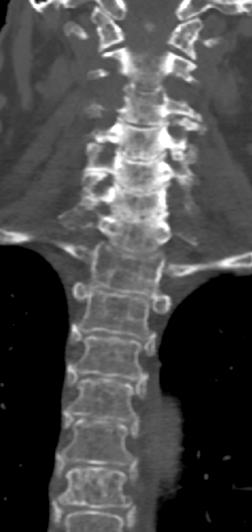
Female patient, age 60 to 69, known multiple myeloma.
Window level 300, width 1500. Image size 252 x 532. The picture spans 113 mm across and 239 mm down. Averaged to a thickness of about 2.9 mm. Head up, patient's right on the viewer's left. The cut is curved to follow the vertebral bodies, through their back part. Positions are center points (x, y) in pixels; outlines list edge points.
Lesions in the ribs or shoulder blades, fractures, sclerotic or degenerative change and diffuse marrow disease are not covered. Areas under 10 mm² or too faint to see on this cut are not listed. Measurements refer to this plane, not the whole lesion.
Spine CT, coronal reformat, standard (polyenergetic) image; non-contrast, dual-layer spectral CT.
Vertebrae in view: C1 to T7.
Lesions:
Lytic lesion, 0.6 x 0.3 cm, at center (94, 303).